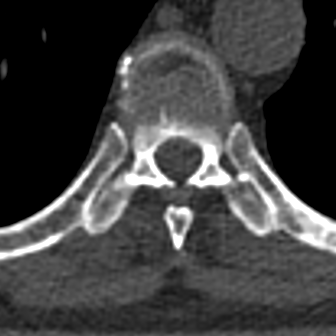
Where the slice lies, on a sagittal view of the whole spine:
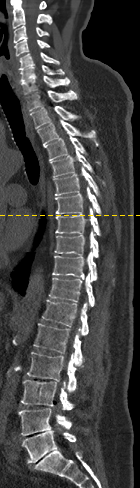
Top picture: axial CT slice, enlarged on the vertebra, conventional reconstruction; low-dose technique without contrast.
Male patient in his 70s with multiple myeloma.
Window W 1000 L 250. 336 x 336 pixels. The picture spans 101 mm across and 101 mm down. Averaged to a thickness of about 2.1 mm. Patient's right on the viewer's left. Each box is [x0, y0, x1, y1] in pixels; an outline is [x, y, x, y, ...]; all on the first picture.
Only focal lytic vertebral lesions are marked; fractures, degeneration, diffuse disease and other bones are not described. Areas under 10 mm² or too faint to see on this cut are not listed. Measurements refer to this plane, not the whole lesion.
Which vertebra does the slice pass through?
The slice cuts parts of T7 and T8.
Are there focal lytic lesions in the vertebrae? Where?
No focal lytic lesion is marked on this image.